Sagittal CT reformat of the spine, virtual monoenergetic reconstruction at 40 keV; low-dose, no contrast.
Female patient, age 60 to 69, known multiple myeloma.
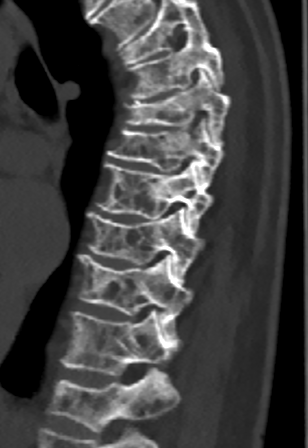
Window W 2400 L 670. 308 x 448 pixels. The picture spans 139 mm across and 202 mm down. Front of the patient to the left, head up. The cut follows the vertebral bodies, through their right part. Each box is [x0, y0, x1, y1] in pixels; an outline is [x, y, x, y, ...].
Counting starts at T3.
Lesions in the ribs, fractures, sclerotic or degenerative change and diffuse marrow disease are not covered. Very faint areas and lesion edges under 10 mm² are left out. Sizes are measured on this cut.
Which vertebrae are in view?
Vertebrae in view: T3 to L2.
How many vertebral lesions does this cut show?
Eleven osteolytic lesions.
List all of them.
- Osteolytic lesion, 6 mm, at [167, 39, 179, 47].
- Osteolytic lesion, 8 mm, at [154, 64, 168, 77].
- Osteolytic lesion, 13 mm, at [158, 111, 187, 121].
- Osteolytic lesion, 16 mm, at [123, 146, 158, 156].
- Osteolytic lesion, 19 mm, outline [126, 176, 129, 177, 132, 183, 134, 178, 137, 178, 139, 182, 148, 186, 146, 196, 148, 201, 152, 203, 152, 209, 150, 211, 147, 211, 142, 206, 137, 207, 132, 197, 126, 203, 117, 199, 117, 187, 125, 190, 129, 185, 125, 178].
- Osteolytic lesion, 18 mm, seen as 2 separate areas, of which the first was measured, outline [115, 228, 119, 228, 119, 230, 111, 238, 113, 242, 118, 239, 124, 241, 129, 230, 136, 230, 139, 239, 135, 241, 135, 245, 111, 245, 106, 246, 103, 250, 101, 248, 102, 242] and [138, 231, 153, 255].
- Osteolytic lesion, 10 mm, seen as 2 separate areas, of which the first was measured, [104, 282, 120, 301] and [125, 278, 135, 291].
- Osteolytic lesion, 6 mm, at [164, 288, 174, 298].
- Osteolytic lesion, 8 mm, seen as 2 separate areas, of which the first was measured, [93, 332, 105, 349] and [104, 357, 117, 366].
- Osteolytic lesion, 8 mm, seen as 3 separate areas, of which the first was measured, [93, 397, 107, 411], [58, 396, 70, 410] and [77, 392, 90, 408].
- Osteolytic lesion, partly visible, at [52, 440, 74, 447].